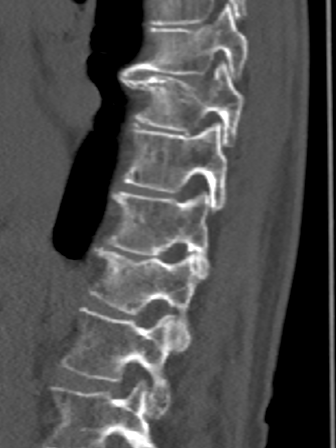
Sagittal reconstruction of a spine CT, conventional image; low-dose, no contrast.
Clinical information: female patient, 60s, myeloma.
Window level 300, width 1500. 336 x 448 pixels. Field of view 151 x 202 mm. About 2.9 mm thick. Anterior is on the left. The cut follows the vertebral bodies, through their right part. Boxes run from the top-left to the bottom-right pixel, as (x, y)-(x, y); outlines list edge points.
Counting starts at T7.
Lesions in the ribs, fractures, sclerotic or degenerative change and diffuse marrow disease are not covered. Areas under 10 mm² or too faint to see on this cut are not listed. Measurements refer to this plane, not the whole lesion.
The image shows T7 to L2.
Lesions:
7 by 3 mm osteolytic lesion, at (184, 64)-(197, 70).
9 by 7 mm osteolytic lesion, at (181, 109)-(197, 126).
20 by 11 mm osteolytic lesion, outline (173, 142) (178, 143) (180, 146) (180, 154) (184, 157) (189, 157) (193, 153) (204, 155) (208, 152) (211, 154) (211, 157) (204, 165) (190, 162) (186, 166) (170, 166) (168, 162) (171, 157) (170, 152).
14 by 9 mm osteolytic lesion, at (100, 334)-(126, 354).
17 by 12 mm osteolytic lesion, outline (92, 399) (95, 400) (93, 406) (94, 410) (100, 410) (101, 427) (93, 430) (89, 427) (72, 429) (69, 426) (70, 423) (75, 421) (79, 416) (85, 414) (87, 402).